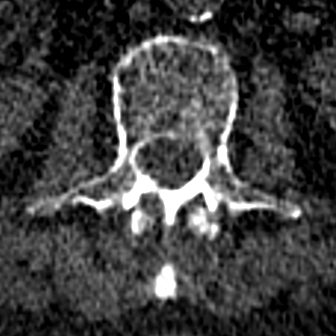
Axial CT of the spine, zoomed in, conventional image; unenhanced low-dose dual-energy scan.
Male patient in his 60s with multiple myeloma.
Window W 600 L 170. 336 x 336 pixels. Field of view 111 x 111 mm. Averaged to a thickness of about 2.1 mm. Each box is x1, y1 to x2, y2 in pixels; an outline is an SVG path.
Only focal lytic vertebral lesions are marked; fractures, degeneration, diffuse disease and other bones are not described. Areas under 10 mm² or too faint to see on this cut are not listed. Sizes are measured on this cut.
Lumbar spine.
The slice cuts parts of L1 and L2.
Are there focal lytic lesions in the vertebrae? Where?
0.7 x 0.5 cm focal lytic lesion, at x1=120 y1=69 x2=137 y2=85.
Summary: one focal lytic lesion.